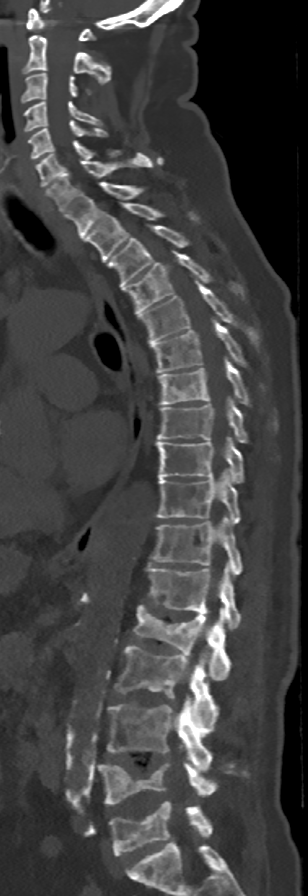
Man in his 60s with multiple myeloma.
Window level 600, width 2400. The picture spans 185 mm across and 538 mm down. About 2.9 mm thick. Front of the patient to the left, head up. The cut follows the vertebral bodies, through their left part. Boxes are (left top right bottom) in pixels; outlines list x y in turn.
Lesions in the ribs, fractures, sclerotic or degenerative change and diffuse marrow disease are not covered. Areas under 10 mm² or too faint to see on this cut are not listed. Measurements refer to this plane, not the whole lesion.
Sagittal reconstruction of a spine CT, virtual monoenergetic reconstruction at 40 keV; unenhanced low-dose dual-energy scan.
Levels shown: C1 to L5.
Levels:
C1: (26 8 94 41); C2: (23 35 110 84); C3: (22 73 76 102); C4: (24 102 100 130); C5: (28 120 106 158); C6: (36 140 116 186); C7: (46 153 151 211); T1: (65 182 139 237); T2: (85 204 159 260); T3: (108 226 186 286); T4: (123 252 242 313); T5: (139 282 258 345); T6: (150 319 245 372); T7: (159 361 248 404); T8: (158 399 247 442); T9: (157 437 244 482); T10: (157 472 240 524); T11: (152 518 242 573); T12: (147 566 240 629); L1: (134 605 229 679); L2: (116 646 218 735); L3: (106 699 211 770); L4: (98 764 214 804); L5: (109 802 211 854)
Spine lesions on this image:
[{"label": "focal osteolytic lesion", "size": "7 x 4 mm", "location": "(43 165 49 175)"},
{"label": "focal osteolytic lesion", "size": "7 x 5 mm", "location": "(126 266 135 274)"},
{"label": "focal osteolytic lesion", "size": "4 x 3 mm", "location": "(129 247 134 252)"},
{"label": "focal osteolytic lesion", "size": "11 x 7 mm", "location": "(140 284 154 298)"},
{"label": "focal osteolytic lesion", "size": "6 x 4 mm", "location": "(162 359 169 367)"},
{"label": "focal osteolytic lesion", "size": "20 x 14 mm", "location": "(166 447 196 471)"},
{"label": "focal osteolytic lesion", "size": "15 x 8 mm", "location": "in 2 parts (size of the first), (165 485 177 509) and (183 486 195 498)"},
{"label": "focal osteolytic lesion", "size": "6 x 4 mm", "location": "(194 536 200 545)"},
{"label": "focal osteolytic lesion", "size": "5 x 4 mm", "location": "(158 595 164 601)"},
{"label": "focal osteolytic lesion", "size": "17 x 8 mm", "location": "in 3 parts (size of the first), (114 720 126 748), (118 709 144 718) and (141 718 154 727)"},
{"label": "focal osteolytic lesion", "size": "15 x 11 mm", "location": "(116 822 137 839)"}]